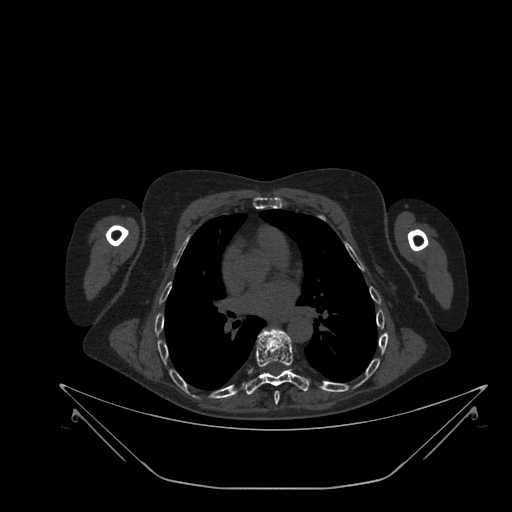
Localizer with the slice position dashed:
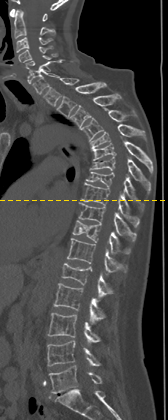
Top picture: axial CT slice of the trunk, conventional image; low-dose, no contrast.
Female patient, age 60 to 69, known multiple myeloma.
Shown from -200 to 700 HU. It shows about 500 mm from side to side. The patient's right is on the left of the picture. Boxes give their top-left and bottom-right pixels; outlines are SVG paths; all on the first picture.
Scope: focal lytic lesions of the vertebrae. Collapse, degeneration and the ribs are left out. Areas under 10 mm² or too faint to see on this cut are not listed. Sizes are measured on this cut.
The slice cuts parts of T8 and T9.
T9 lies at x1=245 y1=330 x2=308 y2=394.
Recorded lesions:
17 by 11 mm focal lytic lesion, in 4 parts (size of the first), x1=279 y1=343 x2=290 y2=358, x1=259 y1=351 x2=263 y2=359, x1=262 y1=336 x2=270 y2=344 and x1=267 y1=351 x2=271 y2=357.
Summary: one focal lytic lesion.